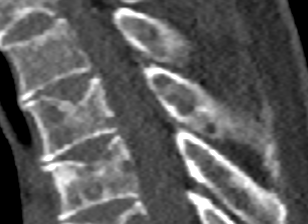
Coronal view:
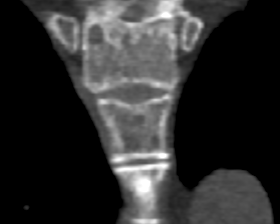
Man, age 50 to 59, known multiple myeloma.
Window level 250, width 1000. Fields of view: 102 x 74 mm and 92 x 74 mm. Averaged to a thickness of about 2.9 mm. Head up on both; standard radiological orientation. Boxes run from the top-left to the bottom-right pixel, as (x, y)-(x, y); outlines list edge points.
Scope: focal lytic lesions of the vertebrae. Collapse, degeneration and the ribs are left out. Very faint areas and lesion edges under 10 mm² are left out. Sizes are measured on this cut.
Two enlarged CT reformats of a vertebra, sagittal then coronal, standard (polyenergetic) image; unenhanced low-dose dual-energy scan.
The pictures show the thoracic spine.
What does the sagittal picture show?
- Partly shown osteolytic lesion, at (0, 0)-(13, 18).
- 8 x 6 mm osteolytic lesion, in 2 parts (size of the first), (50, 128)-(72, 146) and (44, 106)-(63, 121).
- 11 x 6 mm osteolytic lesion, at (91, 110)-(123, 128).
- 12 x 7 mm osteolytic lesion, at (78, 162)-(102, 198); attenuation near 150 HU.
- Partly shown osteolytic lesion, at (126, 214)-(152, 223).
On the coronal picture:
- 6 x 4 mm osteolytic lesion, at (89, 26)-(102, 43).
- 17 x 11 mm osteolytic lesion, outline (121, 113) (143, 117) (143, 123) (133, 126) (132, 130) (145, 143) (149, 143) (151, 138) (156, 136) (159, 141) (158, 146) (132, 151) (125, 150) (121, 129) (115, 118); attenuation near 100 HU.